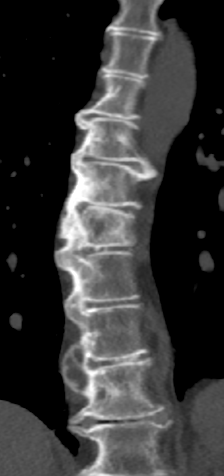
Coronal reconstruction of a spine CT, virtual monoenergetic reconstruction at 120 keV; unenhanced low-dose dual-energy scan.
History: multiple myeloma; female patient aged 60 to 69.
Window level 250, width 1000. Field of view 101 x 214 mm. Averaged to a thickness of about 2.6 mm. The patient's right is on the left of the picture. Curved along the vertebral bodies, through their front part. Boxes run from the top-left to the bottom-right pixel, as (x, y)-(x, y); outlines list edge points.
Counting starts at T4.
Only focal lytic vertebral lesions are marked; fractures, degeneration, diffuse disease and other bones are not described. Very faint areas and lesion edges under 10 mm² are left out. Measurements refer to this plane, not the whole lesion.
Vertebrae in view: T4 to L1.
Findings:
Focal osteolytic lesion, 0.6 x 0.5 cm, at (92, 222)-(104, 233). Focal osteolytic lesion, 1.5 x 0.6 cm, seen as 2 separate areas, of which the first was measured, (66, 358)-(85, 388) and (74, 349)-(81, 361).
Total: two focal osteolytic lesions. The largest measures 1.5 x 0.6 cm.